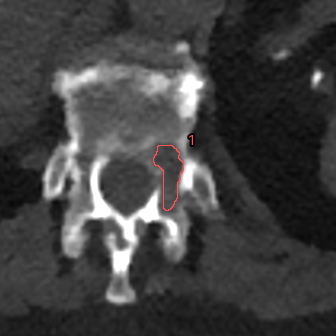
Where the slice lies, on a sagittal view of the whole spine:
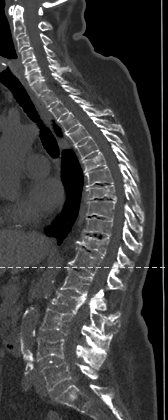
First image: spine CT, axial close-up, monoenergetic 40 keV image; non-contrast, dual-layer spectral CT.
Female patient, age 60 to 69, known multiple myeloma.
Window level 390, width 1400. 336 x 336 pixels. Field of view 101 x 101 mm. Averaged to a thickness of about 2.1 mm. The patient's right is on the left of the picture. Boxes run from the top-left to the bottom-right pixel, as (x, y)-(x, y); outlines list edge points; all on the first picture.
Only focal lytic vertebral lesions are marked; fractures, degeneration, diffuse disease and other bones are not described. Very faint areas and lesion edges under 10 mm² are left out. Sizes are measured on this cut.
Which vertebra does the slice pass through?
Levels in the slice: T11 and T12.
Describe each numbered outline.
1. 19 x 8 mm focal lytic lesion, at (154, 146)-(182, 209).